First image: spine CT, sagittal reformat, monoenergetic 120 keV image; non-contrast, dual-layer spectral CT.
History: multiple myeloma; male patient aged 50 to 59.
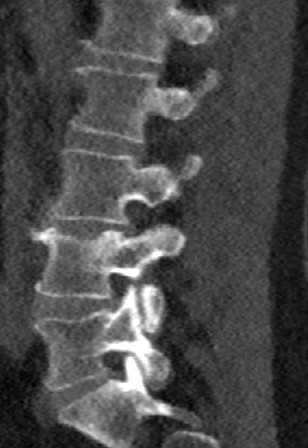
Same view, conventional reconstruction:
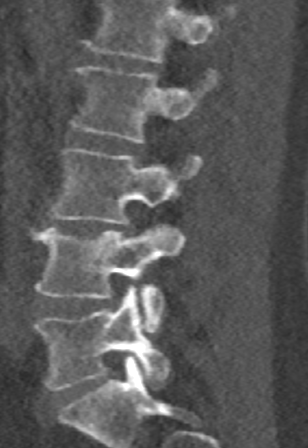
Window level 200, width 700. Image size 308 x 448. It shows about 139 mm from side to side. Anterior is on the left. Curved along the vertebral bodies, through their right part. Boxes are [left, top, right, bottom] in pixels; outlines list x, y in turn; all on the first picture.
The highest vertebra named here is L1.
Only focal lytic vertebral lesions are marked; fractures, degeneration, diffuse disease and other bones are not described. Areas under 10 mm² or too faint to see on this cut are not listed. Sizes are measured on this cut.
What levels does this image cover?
The image shows L1 to L5.
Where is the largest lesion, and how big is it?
9 x 6 mm osteolytic lesion, at [117, 251, 135, 263].
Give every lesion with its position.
6 x 3 mm osteolytic lesion, at [104, 181, 113, 192].
9 x 6 mm osteolytic lesion, at [117, 251, 135, 263].